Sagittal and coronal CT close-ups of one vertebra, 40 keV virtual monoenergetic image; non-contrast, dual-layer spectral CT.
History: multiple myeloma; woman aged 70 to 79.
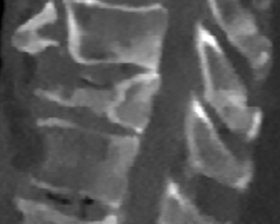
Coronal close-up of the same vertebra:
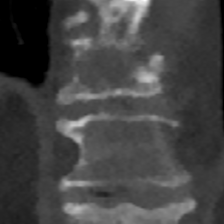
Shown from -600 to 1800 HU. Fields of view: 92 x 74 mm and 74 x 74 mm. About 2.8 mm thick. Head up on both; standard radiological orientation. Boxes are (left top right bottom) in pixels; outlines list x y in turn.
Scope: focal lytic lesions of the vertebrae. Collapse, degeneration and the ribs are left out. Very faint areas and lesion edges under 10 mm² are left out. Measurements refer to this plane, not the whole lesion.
The pictures show the thoracic and lumbar spine.
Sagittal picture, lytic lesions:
10 x 8 mm osteolytic lesion, at (54 74 85 98).
13 x 3 mm osteolytic lesion, at (92 74 130 84).
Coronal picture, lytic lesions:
19 x 9 mm osteolytic lesion, at (79 66 135 93).
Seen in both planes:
The lesion at (54 74 85 98) (sagittal) is the one at (79 66 135 93) (coronal): 10 mm front to back, 19 mm side to side, 9 mm tall.